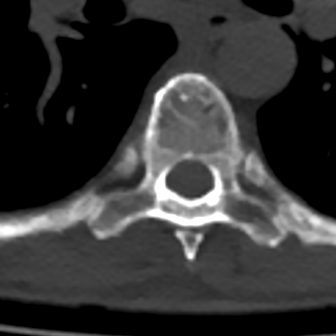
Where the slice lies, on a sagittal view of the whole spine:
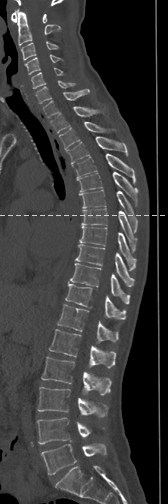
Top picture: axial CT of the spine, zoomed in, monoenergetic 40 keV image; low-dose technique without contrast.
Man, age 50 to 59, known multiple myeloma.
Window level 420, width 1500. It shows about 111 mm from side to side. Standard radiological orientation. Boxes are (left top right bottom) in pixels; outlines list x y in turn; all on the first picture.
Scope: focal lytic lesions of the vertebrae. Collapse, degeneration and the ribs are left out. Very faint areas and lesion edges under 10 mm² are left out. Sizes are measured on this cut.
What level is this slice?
The slice cuts parts of T6 and T7.
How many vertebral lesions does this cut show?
One focal osteolytic lesion.
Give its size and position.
Focal osteolytic lesion, 5 x 2 mm, at (218 118 225 131).